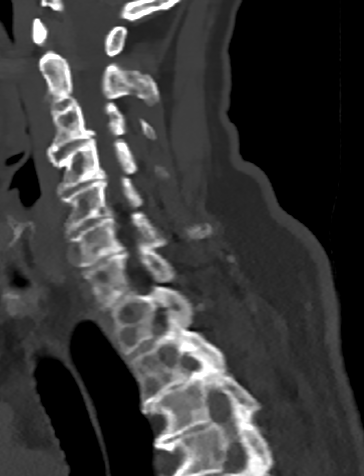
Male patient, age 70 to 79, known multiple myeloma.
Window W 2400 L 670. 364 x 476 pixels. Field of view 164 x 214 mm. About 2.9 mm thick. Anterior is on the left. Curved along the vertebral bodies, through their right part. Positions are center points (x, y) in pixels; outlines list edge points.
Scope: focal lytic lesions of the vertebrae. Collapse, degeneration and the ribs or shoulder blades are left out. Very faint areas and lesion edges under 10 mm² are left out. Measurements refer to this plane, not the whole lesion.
Sagittal reconstruction of a spine CT, 40 keV virtual monoenergetic image; unenhanced low-dose dual-energy scan.
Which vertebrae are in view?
Levels shown: C1 to T5.
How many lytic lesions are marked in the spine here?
Seven focal lytic lesions.
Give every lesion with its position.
Focal lytic lesion, 6 x 4 mm, at center (69, 119).
Focal lytic lesion, 10 x 4 mm, at center (77, 163).
Focal lytic lesion, 10 x 5 mm, at center (82, 208).
Focal lytic lesion, 6 x 4 mm, at center (102, 276).
Focal lytic lesion, 10 x 8 mm, seen as 2 separate areas, of which the first was measured, center (128, 335) and center (129, 314).
Focal lytic lesion, 8 x 6 mm, at center (152, 387).
Focal lytic lesion, 10 x 8 mm, at center (167, 356).